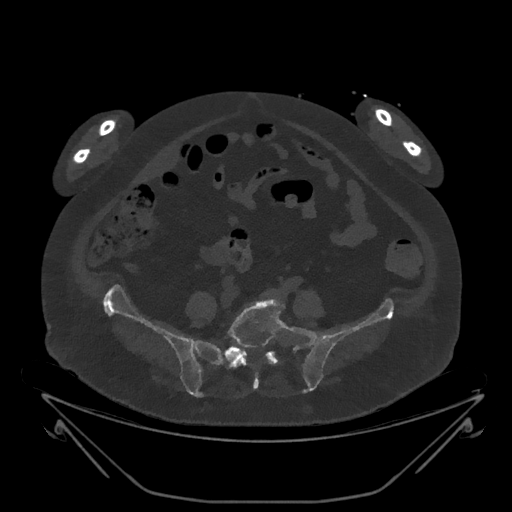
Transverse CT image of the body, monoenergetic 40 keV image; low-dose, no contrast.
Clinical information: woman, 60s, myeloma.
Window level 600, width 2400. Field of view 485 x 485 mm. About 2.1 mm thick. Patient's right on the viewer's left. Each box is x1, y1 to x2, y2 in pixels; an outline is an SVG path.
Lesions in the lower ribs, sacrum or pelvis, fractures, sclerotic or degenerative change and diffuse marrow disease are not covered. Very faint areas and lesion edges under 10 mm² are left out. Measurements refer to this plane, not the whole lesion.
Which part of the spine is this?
The slice lies in the lumbar spine.
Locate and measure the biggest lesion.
- Osteolytic lesion, 23 by 10 mm, at x1=247 y1=331 x2=270 y2=343.